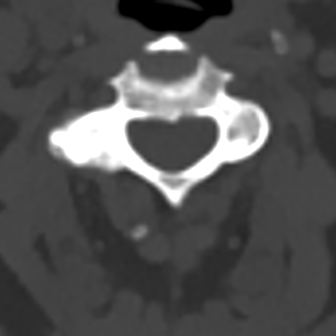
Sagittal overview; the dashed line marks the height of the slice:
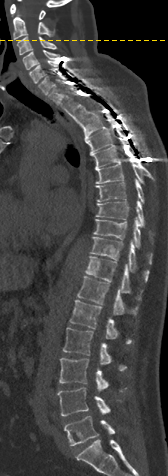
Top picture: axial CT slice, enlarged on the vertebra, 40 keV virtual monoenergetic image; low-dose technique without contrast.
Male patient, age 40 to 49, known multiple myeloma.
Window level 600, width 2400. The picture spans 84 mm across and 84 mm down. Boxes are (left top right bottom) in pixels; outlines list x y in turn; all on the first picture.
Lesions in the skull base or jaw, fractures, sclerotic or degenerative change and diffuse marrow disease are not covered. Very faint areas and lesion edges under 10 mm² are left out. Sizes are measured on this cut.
The slice passes through C3.
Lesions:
No lytic lesion was outlined on this cut.